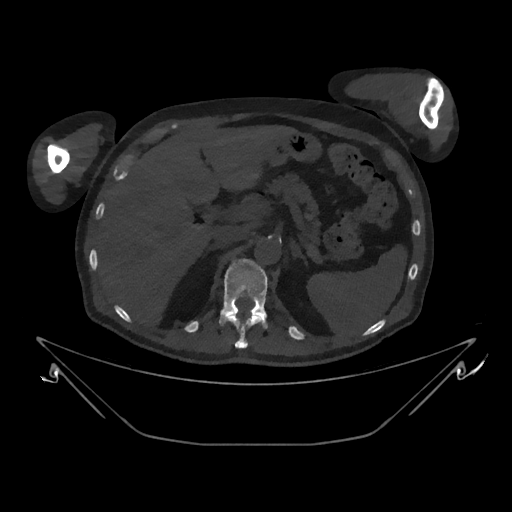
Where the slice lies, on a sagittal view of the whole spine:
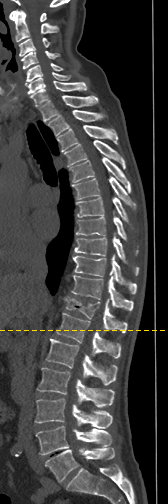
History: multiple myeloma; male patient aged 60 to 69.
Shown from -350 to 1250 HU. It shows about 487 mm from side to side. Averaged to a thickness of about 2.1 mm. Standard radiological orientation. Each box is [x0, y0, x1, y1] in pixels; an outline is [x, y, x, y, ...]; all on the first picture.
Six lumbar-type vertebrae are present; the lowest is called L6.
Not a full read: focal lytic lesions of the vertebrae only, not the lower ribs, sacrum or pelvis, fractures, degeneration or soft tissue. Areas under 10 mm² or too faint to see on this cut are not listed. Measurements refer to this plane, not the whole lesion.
Top picture: CT, axial slice, full field of view, monoenergetic 40 keV image; unenhanced low-dose dual-energy scan.
The slice cuts parts of T12 and L1.
The vertebra's cross-section is at [219, 259, 266, 327].
Recorded lesions:
No lytic lesion was outlined on this cut.